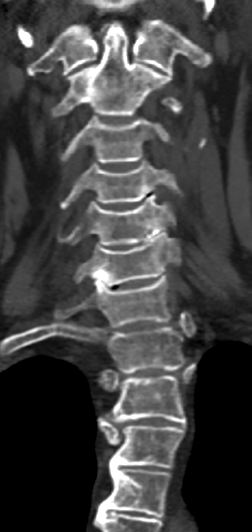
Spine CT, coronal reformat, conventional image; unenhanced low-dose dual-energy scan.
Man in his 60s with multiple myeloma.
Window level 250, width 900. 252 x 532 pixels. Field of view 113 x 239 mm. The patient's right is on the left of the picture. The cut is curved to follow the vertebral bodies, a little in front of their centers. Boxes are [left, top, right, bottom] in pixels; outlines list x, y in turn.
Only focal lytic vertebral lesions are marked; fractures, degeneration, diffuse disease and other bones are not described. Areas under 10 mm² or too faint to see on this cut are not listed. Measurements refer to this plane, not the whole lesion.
The image shows C1 to T5.
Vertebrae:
C1: [27, 20, 210, 75]; C2: [53, 23, 181, 116]; C3: [61, 118, 169, 162]; C4: [62, 162, 176, 207]; C5: [58, 196, 176, 245]; C6: [75, 233, 180, 284]; C7: [56, 277, 169, 326]; T1: [107, 327, 184, 373]; T2: [109, 375, 184, 422]; T3: [109, 426, 182, 467]; T4: [99, 469, 170, 516]; T5: [95, 513, 161, 531]
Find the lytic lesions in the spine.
Osteolytic lesion, 11 x 6 mm, at [112, 226, 135, 238]. 10 x 6 mm osteolytic lesion, at [144, 489, 158, 509]. Partly visible osteolytic lesion, at [119, 518, 154, 531].
Total: three osteolytic lesions.